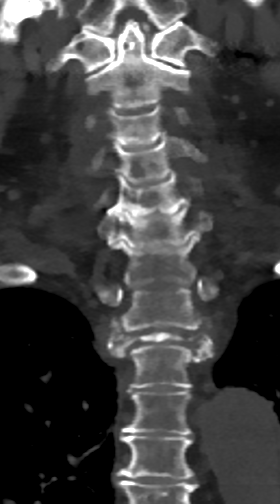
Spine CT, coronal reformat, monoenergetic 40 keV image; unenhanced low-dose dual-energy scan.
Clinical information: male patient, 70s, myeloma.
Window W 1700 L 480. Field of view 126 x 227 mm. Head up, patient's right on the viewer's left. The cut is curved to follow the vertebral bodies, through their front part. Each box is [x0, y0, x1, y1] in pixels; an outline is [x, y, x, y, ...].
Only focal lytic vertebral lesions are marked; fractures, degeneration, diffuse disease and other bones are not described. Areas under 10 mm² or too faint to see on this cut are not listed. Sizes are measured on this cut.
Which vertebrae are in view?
Vertebrae in view: C1 to T6.
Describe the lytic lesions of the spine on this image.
0.7 x 0.6 cm focal lytic lesion, at [124, 75, 138, 87].
0.9 x 0.6 cm focal lytic lesion, at [130, 159, 144, 176].
0.8 x 0.5 cm focal lytic lesion, at [139, 193, 154, 207].
0.5 x 0.4 cm focal lytic lesion, at [158, 228, 168, 237].